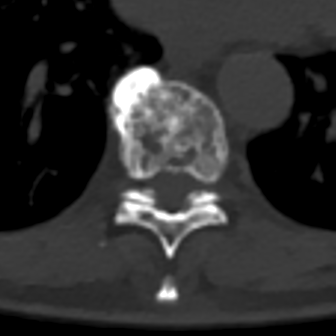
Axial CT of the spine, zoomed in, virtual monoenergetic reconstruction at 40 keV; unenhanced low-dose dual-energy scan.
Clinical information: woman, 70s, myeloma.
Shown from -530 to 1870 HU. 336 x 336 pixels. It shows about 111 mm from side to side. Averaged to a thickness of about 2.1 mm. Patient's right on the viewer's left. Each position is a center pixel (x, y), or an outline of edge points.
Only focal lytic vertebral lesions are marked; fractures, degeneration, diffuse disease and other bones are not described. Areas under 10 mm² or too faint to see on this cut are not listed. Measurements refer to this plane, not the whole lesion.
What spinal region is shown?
Thoracic spine.
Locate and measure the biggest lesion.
Lytic lesion, 1.3 x 0.7 cm, outline (155, 131) (161, 132) (156, 140) (162, 149) (152, 154) (143, 167) (142, 157) (148, 150) (143, 147) (140, 137).
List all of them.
Lytic lesion, 1.3 x 0.7 cm, outline (155, 131) (161, 132) (156, 140) (162, 149) (152, 154) (143, 167) (142, 157) (148, 150) (143, 147) (140, 137).
Lytic lesion, 1.0 x 0.5 cm, seen as 2 separate areas, of which the first was measured, center (182, 157) and center (208, 141).